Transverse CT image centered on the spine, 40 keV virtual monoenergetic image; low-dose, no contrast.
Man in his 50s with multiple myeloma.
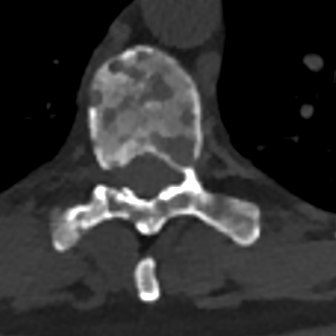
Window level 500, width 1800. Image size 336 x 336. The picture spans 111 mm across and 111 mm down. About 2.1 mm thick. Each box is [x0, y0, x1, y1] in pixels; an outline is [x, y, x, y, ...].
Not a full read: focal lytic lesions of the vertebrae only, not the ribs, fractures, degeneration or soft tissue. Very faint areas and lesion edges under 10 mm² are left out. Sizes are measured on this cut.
Region: thoracic spine.
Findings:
6 mm focal osteolytic lesion, at [91, 90, 102, 106]. 12 mm focal osteolytic lesion, seen as 3 separate areas, of which the first was measured, outline [156, 73, 172, 90, 172, 97, 161, 101, 139, 103, 138, 100, 150, 90, 150, 76], [111, 63, 140, 80] and [106, 108, 116, 123]. 17 mm focal osteolytic lesion, seen as 2 separate areas, of which the first was measured, [150, 134, 193, 166] and [181, 109, 190, 124].
Total: three focal osteolytic lesions. The largest measures 17 mm.